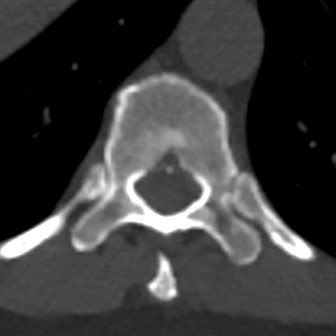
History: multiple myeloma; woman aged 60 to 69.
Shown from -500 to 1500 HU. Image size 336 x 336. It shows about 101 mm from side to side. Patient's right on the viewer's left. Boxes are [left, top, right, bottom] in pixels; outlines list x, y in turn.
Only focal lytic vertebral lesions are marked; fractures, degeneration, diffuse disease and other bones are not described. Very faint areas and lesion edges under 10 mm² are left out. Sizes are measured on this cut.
Transverse CT image centered on the spine, monoenergetic 40 keV image; low-dose technique without contrast.
Thoracic spine.
The slice cuts parts of T10 and T11.
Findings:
11 by 5 mm osteolytic lesion, at [215, 206, 230, 243].
In all, one osteolytic lesion on this image.